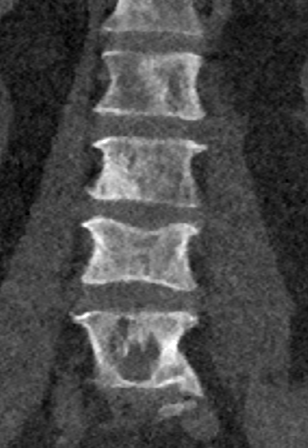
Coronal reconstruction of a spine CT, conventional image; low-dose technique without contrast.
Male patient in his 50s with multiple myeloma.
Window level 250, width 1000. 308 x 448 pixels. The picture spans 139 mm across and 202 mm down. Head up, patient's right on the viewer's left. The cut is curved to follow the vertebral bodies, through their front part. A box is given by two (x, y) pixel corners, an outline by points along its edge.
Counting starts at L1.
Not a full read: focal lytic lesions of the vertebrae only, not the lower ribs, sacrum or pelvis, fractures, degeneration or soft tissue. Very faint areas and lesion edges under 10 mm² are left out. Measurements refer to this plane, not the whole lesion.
Levels shown: L1 to L5.
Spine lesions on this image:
Focal osteolytic lesion, 9 mm, at (117, 76)-(136, 87). Focal osteolytic lesion, 13 mm, in 2 parts (size of the first), (169, 72)-(179, 99) and (169, 103)-(176, 111). 7 mm focal osteolytic lesion, at (169, 173)-(181, 183). Focal osteolytic lesion, 30 mm, outline (122, 317) (129, 323) (126, 336) (124, 338) (119, 335) (118, 340) (121, 342) (116, 342) (115, 351) (121, 357) (127, 355) (131, 345) (139, 346) (141, 350) (144, 350) (151, 339) (157, 343) (159, 353) (156, 359) (149, 362) (146, 368) (148, 373) (146, 379) (124, 378) (119, 372) (118, 362) (109, 353) (110, 337) (119, 333) (116, 327).
Summary: four focal osteolytic lesions. The largest measures 30 mm.